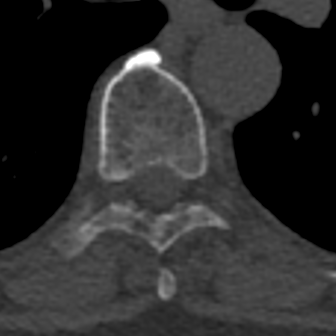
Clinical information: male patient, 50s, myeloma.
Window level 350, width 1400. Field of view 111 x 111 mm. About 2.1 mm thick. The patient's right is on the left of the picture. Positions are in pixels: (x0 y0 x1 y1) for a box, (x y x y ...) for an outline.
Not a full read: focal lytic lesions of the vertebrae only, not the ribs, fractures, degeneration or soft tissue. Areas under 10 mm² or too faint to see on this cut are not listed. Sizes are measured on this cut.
Axial CT slice, enlarged on the vertebra, conventional reconstruction; non-contrast, dual-layer spectral CT.
The slice lies in the thoracic spine.
The slice cuts parts of T6 and T7.
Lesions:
[{"label": "focal lytic lesion", "size": "16 by 10 mm", "location": "(111 71 160 101)"},
{"label": "focal lytic lesion", "size": "12 by 6 mm", "location": "(112 123 130 157)"}]